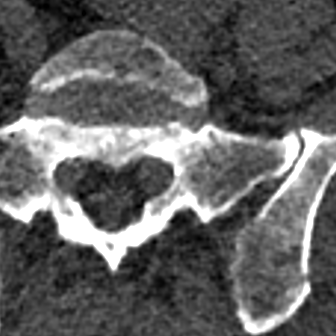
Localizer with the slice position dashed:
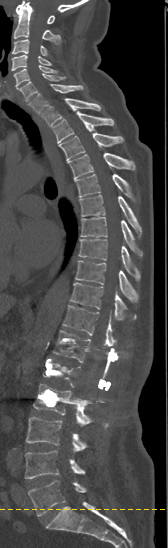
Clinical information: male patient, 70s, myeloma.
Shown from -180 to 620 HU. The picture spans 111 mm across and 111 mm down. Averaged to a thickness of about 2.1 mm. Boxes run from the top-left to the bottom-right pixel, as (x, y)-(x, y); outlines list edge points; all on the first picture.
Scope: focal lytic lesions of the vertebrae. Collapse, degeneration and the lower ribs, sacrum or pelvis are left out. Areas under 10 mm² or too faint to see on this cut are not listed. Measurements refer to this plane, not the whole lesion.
Top picture: spine CT, axial close-up, conventional image; low-dose, no contrast.
Level: L5.
The vertebra's cross-section is at (32, 30)-(205, 106).
Spine lesions on this image:
No lytic lesion was outlined on this cut.